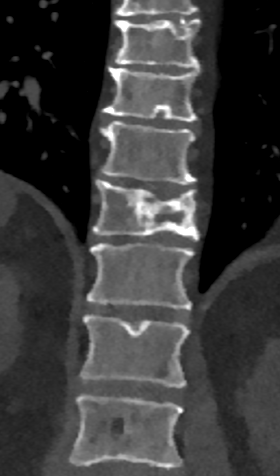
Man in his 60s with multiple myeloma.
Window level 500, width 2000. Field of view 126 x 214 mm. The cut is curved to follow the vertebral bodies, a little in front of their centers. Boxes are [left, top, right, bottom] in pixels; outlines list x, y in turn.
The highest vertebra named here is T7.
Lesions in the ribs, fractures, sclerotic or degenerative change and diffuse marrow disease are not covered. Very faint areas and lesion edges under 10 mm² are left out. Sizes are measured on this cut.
Coronal CT reformat of the spine, 40 keV virtual monoenergetic image; unenhanced low-dose dual-energy scan.
Vertebrae in view: T7 to L2.
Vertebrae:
T7: [117, 0, 196, 15]; T8: [115, 19, 199, 67]; T9: [104, 68, 196, 121]; T10: [102, 122, 194, 184]; T11: [93, 180, 199, 239]; T12: [87, 244, 192, 309]; L1: [80, 315, 188, 386]; L2: [69, 396, 181, 466]
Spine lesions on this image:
- Osteolytic lesion, 10 x 4 mm, at [122, 79, 131, 99].
- Osteolytic lesion, 8 x 2 mm, at [178, 87, 183, 103].
- Osteolytic lesion, 10 x 4 mm, at [156, 214, 177, 223].
- Osteolytic lesion, 8 x 5 mm, at [156, 362, 167, 377].
- Osteolytic lesion, 10 x 6 mm, at [111, 418, 123, 438].